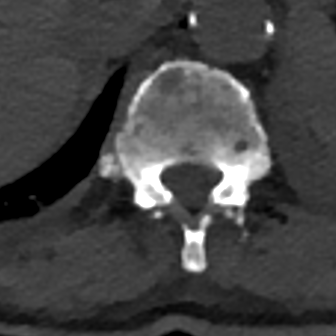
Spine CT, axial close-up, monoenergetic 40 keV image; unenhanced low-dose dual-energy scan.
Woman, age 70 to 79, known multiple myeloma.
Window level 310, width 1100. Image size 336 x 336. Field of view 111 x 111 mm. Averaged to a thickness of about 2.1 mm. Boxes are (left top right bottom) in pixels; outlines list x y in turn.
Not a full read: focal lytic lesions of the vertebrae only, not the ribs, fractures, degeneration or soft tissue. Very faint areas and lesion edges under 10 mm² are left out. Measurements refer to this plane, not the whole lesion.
Region: thoracic spine.
Vertebra: (116 61 269 208).
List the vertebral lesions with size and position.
Osteolytic lesion, 10 x 6 mm, outline (176 68 180 68 181 71 178 85 169 92 162 93 161 75).
Total: one osteolytic lesion.